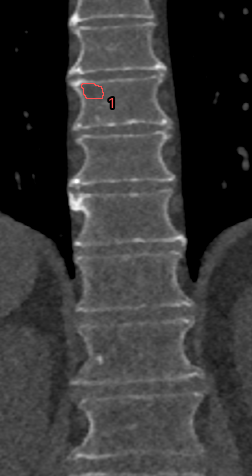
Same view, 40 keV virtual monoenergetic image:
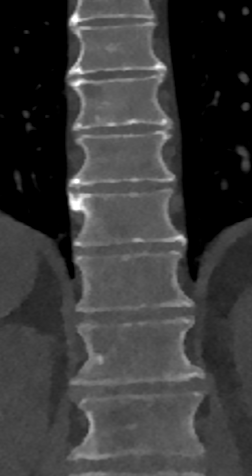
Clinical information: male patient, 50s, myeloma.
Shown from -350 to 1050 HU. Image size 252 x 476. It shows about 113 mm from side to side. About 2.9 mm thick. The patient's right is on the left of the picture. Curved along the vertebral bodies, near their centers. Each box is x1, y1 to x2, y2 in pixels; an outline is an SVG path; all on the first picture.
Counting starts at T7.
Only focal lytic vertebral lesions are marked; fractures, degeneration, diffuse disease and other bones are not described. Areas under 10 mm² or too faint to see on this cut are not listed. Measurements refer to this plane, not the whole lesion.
First image: coronal reconstruction of a spine CT, standard (polyenergetic) image; low-dose, no contrast.
Levels shown: T7 to L3.
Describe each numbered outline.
1. 10 by 6 mm osteolytic lesion, at x1=82 y1=84 x2=102 y2=97; mean about 60 HU.